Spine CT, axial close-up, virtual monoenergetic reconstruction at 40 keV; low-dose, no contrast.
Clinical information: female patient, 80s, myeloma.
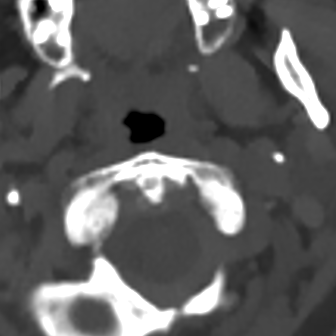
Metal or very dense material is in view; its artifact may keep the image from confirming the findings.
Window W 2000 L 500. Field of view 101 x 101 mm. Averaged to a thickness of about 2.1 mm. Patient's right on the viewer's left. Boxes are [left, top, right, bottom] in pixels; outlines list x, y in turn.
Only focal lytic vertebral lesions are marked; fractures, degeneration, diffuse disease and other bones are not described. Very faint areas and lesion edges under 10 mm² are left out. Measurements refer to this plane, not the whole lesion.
Levels in the slice: C1 and C2.
C1 lies at [65, 152, 242, 245].
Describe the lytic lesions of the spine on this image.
No lytic lesion was outlined on this cut.